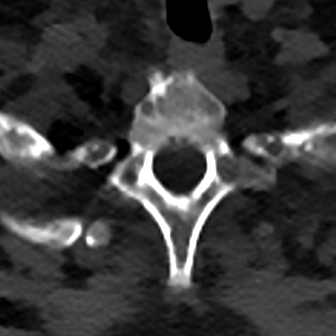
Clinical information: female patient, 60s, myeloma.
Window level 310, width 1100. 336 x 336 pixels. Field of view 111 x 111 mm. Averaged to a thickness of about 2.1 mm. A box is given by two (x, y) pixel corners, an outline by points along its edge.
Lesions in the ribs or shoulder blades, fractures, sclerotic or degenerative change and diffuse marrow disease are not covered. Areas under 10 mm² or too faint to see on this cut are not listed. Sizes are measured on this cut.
Axial CT of the spine, zoomed in, virtual monoenergetic reconstruction at 40 keV; low-dose, no contrast.
Cervical and thoracic spine.
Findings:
- 4 by 4 mm osteolytic lesion, at (141, 102)-(152, 114).
- 6 by 4 mm osteolytic lesion, at (204, 97)-(217, 112).